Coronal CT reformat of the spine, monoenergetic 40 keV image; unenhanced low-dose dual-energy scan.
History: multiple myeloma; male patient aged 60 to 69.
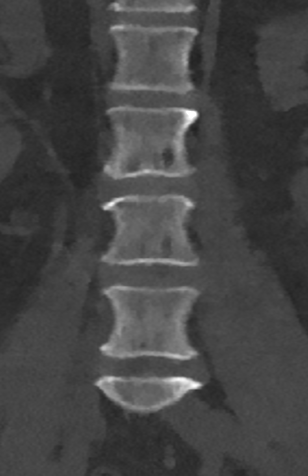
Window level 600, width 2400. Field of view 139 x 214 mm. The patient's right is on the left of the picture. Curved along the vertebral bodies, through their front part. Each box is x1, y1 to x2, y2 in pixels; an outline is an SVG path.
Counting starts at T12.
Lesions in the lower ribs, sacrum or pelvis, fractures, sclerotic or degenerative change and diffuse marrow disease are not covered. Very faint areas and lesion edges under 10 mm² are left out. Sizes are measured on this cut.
Vertebrae in view: T12 to L5.
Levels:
T12: x1=113 y1=0 x2=194 y2=11
L1: x1=110 y1=25 x2=196 y2=91
L2: x1=104 y1=106 x2=196 y2=177
L3: x1=102 y1=195 x2=196 y2=265
L4: x1=100 y1=287 x2=196 y2=357
L5: x1=97 y1=377 x2=200 y2=409
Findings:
| Label | Size on this cut | Position |
|---|---|---|
| focal lytic lesion | 10 x 7 mm | x1=158 y1=148 x2=174 y2=168 |
| focal lytic lesion | 10 x 5 mm | x1=160 y1=235 x2=170 y2=257 |